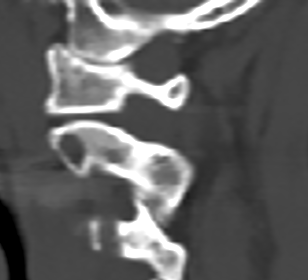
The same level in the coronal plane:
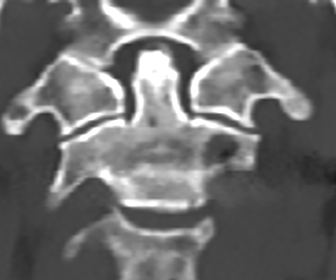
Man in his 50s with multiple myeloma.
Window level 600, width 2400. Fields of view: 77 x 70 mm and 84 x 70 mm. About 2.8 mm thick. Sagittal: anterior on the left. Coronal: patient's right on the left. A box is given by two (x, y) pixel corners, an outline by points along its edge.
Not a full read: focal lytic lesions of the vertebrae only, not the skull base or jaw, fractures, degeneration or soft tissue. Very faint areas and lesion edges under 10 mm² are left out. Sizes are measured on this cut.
Two enlarged CT reformats of a vertebra, sagittal then coronal, 40 keV virtual monoenergetic image; non-contrast, dual-layer spectral CT.
Cervical spine.
Centered on C2. Also in view: C1 and C3.
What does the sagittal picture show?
8 mm focal lytic lesion, outline (65, 135) (72, 135) (81, 146) (81, 160) (77, 164) (60, 147).
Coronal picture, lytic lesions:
9 mm focal lytic lesion, outline (217, 135) (229, 137) (237, 148) (226, 162) (207, 162) (203, 157) (206, 143). 7 mm focal lytic lesion, outline (184, 236) (194, 240) (191, 250) (169, 247) (174, 238).
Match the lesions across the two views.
Sagittal (60, 135)-(81, 164) matches coronal (203, 135)-(237, 162); AP 5 mm, transverse 9 mm, craniocaudal 7 mm.